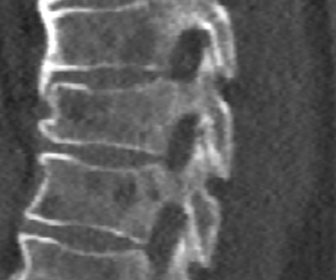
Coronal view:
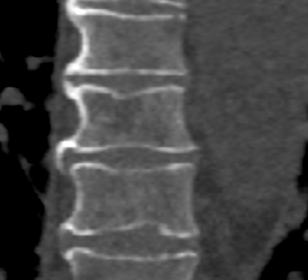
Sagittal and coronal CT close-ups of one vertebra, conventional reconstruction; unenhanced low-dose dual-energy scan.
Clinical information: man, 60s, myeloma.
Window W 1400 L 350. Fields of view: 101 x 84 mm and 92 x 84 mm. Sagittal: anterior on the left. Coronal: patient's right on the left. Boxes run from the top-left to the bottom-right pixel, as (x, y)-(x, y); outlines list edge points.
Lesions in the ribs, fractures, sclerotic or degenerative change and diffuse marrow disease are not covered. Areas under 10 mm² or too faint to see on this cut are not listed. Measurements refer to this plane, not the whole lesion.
The pictures show the thoracic spine.
Centered on T8. Also in view: T7, T9 and T10.
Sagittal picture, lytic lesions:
- Focal lytic lesion, 14 mm, at (120, 18)-(154, 64).
- Focal lytic lesion, 16 mm, at (61, 92)-(108, 129).
- Focal lytic lesion, 8 mm, at (39, 192)-(60, 217).
- Focal lytic lesion, 5 mm, at (87, 171)-(99, 183).
- Focal lytic lesion, 8 mm, at (113, 182)-(135, 208).
- Focal lytic lesion, partly visible, outline (75, 256) (91, 256) (102, 263) (99, 267) (78, 267) (75, 270) (79, 273) (79, 278) (100, 278) (103, 272) (114, 268) (118, 272) (118, 279) (66, 279) (65, 274) (71, 267) (84, 261).
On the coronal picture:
- Focal lytic lesion, 5 mm, at (141, 59)-(158, 68).
- Focal lytic lesion, 6 mm, at (164, 16)-(182, 34).
- Focal lytic lesion, 16 mm, at (89, 93)-(140, 134).
- Focal lytic lesion, 8 mm, at (142, 125)-(166, 143).
- Focal lytic lesion, 5 mm, at (111, 175)-(126, 186).
- Focal lytic lesion, 6 mm, at (155, 190)-(170, 208).
- Focal lytic lesion, partly visible, at (79, 257)-(120, 279).
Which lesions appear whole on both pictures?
Sagittal (61, 92)-(108, 129) matches coronal (89, 93)-(140, 134); AP 14 mm, transverse 15 mm, craniocaudal 12 mm.
Sagittal (87, 171)-(99, 183) matches coronal (111, 175)-(126, 186); AP 4 mm, transverse 5 mm, craniocaudal 4 mm.